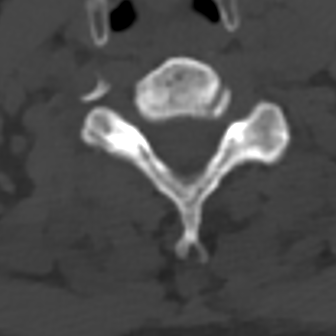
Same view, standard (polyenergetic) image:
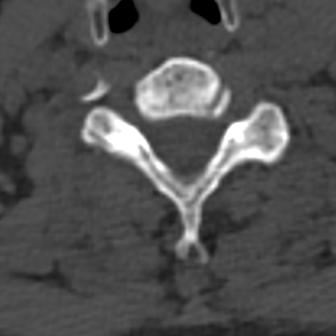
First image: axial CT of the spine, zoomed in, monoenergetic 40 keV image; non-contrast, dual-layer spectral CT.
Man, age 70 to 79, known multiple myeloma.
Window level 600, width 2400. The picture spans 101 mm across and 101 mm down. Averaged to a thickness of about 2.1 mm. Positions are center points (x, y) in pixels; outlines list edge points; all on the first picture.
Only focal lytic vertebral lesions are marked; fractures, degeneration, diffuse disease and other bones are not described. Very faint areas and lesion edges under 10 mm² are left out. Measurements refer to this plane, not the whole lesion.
Cervical spine.
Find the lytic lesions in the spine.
No focal lytic lesion is marked on this image.